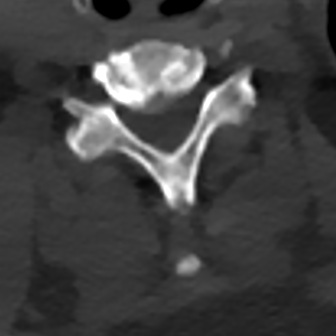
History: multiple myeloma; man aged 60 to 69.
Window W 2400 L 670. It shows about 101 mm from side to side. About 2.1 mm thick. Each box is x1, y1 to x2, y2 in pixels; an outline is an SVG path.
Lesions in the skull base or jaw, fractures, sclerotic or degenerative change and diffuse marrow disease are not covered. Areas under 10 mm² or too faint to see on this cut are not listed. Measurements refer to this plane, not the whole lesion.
Axial CT slice, enlarged on the vertebra, monoenergetic 40 keV image; unenhanced low-dose dual-energy scan.
The slice lies in the cervical spine.
Vertebra: x1=63 y1=57 x2=254 y2=208.
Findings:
No focal lytic lesion is marked on this image.